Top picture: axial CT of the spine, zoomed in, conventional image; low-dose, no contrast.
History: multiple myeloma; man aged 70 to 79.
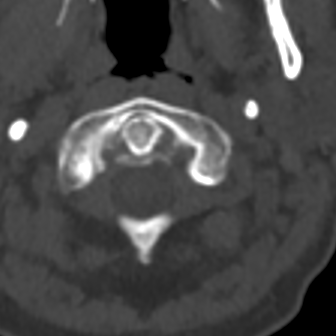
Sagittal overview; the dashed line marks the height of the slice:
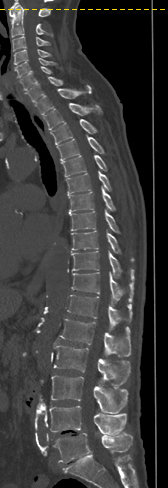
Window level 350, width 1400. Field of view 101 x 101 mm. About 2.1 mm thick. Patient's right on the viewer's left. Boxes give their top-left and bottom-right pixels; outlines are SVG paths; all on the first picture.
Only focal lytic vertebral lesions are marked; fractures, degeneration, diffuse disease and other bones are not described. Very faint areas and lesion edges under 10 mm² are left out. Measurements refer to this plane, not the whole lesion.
The slice cuts parts of C1 and C2.
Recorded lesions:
No lytic lesion was outlined on this cut.